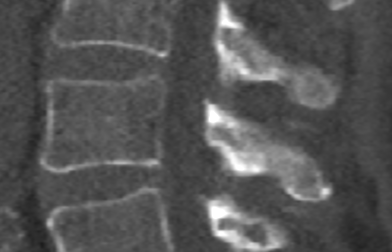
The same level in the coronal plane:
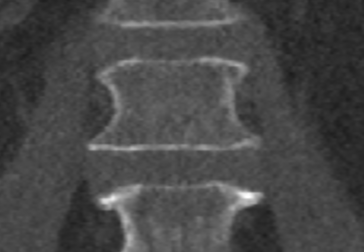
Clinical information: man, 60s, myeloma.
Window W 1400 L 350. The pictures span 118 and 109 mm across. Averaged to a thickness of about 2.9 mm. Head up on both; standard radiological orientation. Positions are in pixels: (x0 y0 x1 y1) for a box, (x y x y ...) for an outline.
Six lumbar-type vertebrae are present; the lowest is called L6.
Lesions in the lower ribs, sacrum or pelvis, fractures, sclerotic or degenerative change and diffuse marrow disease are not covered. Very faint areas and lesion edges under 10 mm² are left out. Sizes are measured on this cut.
Sagittal and coronal CT close-ups of one vertebra, standard (polyenergetic) image; low-dose, no contrast.
Lumbar spine.
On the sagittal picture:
No lytic lesion was outlined on this cut.
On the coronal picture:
No focal lytic lesion is marked on this image.